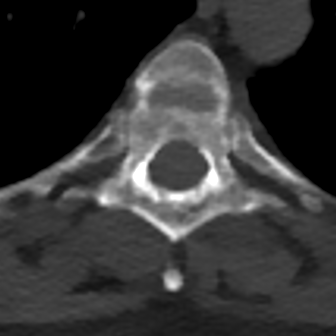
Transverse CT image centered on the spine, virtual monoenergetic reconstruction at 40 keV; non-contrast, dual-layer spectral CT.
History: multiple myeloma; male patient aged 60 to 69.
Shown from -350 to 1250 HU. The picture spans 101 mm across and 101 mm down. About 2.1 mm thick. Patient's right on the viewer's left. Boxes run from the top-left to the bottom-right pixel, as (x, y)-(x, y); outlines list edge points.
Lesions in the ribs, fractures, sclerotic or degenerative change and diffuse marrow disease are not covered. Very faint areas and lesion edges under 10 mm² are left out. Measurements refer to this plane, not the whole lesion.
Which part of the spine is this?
Region: thoracic spine.
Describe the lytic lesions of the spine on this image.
No lytic lesion was outlined on this cut.